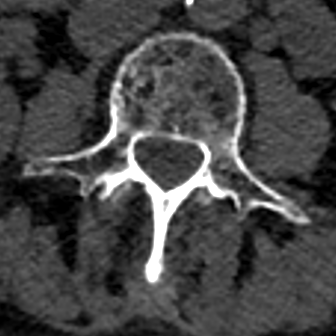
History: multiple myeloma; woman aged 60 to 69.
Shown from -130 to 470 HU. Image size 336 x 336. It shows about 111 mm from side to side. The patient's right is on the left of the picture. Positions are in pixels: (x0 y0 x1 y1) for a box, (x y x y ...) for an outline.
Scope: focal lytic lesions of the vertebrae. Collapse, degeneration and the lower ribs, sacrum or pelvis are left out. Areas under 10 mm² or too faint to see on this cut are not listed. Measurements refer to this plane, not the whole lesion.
Axial CT of the spine, zoomed in, standard (polyenergetic) image; non-contrast, dual-layer spectral CT.
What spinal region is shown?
Region: lumbar spine.
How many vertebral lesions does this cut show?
Three osteolytic lesions.
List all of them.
Osteolytic lesion, 7 mm, seen as 3 separate areas, of which the first was measured, (131 107 145 127), (135 81 154 97) and (122 75 133 90).
Osteolytic lesion, 14 mm, outline (181 98 192 100 194 105 184 117 186 119 192 117 198 121 196 133 180 133 176 124 170 130 161 129 164 111); about 30 HU inside.
Osteolytic lesion, 6 mm, at (176 42 192 58).